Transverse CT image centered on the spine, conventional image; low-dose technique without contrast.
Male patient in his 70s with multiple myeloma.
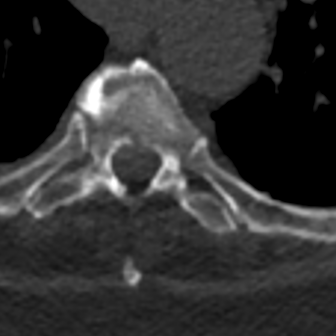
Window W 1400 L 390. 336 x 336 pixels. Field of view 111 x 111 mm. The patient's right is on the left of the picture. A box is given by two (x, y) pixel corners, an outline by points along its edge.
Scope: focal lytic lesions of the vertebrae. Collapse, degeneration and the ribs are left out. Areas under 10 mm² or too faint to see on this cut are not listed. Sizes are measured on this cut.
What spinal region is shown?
Region: thoracic spine.
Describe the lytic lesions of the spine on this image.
No focal lytic lesion is marked on this image.